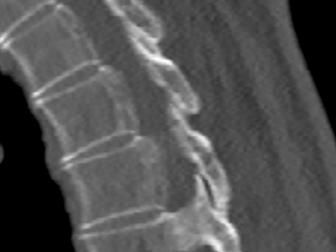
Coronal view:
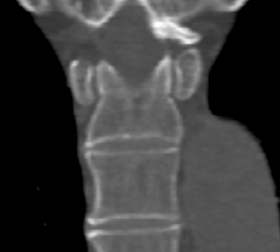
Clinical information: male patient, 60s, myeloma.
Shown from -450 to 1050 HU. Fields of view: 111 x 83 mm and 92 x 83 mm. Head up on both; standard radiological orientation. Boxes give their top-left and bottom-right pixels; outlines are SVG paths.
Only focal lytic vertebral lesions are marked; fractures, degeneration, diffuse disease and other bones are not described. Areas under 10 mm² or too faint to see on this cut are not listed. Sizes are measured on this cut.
Spine CT, one level in sagittal and coronal reformats, standard (polyenergetic) image; low-dose, no contrast.
Thoracic spine.
Centered on T5. Also in view: T3, T4, T6 and T7.
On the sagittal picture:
[{"label": "osteolytic lesion", "size": "partly visible", "location": "x1=137 y1=238 x2=150 y2=251"}]
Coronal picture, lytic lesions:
[{"label": "osteolytic lesion", "size": "9 mm", "location": "x1=103 y1=104 x2=125 y2=128"},
{"label": "osteolytic lesion", "size": "8 mm", "location": "x1=133 y1=168 x2=146 y2=190"}]